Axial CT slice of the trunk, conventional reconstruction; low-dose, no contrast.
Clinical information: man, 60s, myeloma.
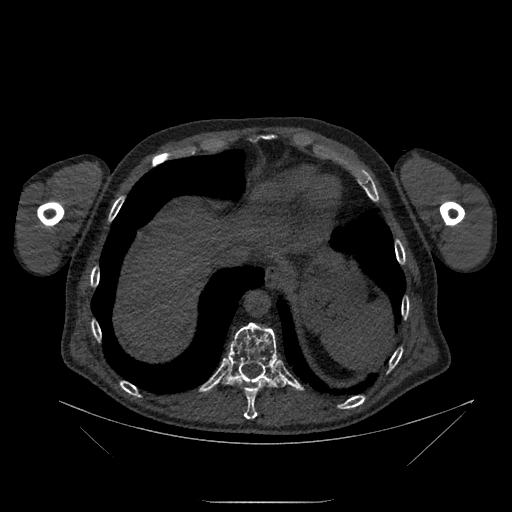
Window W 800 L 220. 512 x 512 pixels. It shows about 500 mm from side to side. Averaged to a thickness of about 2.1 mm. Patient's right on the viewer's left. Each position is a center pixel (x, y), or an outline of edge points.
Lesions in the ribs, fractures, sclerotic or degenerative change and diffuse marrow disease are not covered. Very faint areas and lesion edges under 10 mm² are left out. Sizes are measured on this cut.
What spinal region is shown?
The slice lies in the thoracic spine.
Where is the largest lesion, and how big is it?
Lytic lesion, 53 mm, seen as 5 separate areas, of which the first was measured, outline (249, 329) (252, 332) (255, 330) (263, 331) (263, 334) (258, 338) (255, 334) (249, 335) (247, 332) (246, 333) (246, 336) (243, 338) (243, 342) (245, 344) (244, 350) (247, 359) (245, 360) (243, 356) (239, 358) (237, 362) (237, 370) (233, 375) (233, 366) (237, 363) (232, 357) (235, 354) (233, 347) (235, 346) (237, 348) (236, 353) (239, 354) (242, 349) (243, 342) (241, 341) (239, 344) (237, 344) (236, 339) (238, 338) (240, 332) (244, 330) (247, 331), center (266, 349), center (252, 343), center (268, 370) and center (261, 343).
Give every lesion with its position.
Lytic lesion, 53 mm, seen as 5 separate areas, of which the first was measured, outline (249, 329) (252, 332) (255, 330) (263, 331) (263, 334) (258, 338) (255, 334) (249, 335) (247, 332) (246, 333) (246, 336) (243, 338) (243, 342) (245, 344) (244, 350) (247, 359) (245, 360) (243, 356) (239, 358) (237, 362) (237, 370) (233, 375) (233, 366) (237, 363) (232, 357) (235, 354) (233, 347) (235, 346) (237, 348) (236, 353) (239, 354) (242, 349) (243, 342) (241, 341) (239, 344) (237, 344) (236, 339) (238, 338) (240, 332) (244, 330) (247, 331), center (266, 349), center (252, 343), center (268, 370) and center (261, 343).
Lytic lesion, 6 mm, at center (251, 356).